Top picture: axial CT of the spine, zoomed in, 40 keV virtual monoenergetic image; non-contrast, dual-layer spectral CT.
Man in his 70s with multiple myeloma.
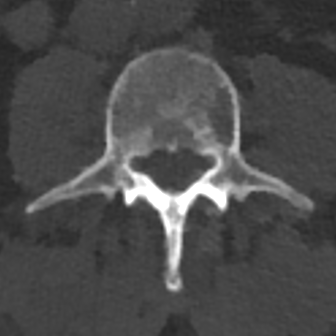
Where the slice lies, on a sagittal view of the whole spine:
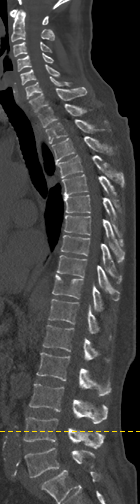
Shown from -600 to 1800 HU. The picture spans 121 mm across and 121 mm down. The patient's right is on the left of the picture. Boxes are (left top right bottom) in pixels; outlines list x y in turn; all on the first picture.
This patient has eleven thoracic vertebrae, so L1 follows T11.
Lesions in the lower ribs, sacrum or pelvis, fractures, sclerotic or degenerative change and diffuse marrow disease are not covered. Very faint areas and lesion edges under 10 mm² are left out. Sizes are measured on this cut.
The slice passes through L4.
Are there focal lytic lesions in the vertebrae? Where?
- Focal lytic lesion, 21 x 8 mm, at (210 88 233 144).
- Focal lytic lesion, 7 x 5 mm, at (229 167 246 182).